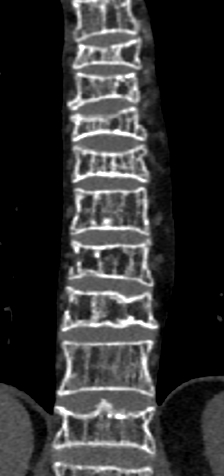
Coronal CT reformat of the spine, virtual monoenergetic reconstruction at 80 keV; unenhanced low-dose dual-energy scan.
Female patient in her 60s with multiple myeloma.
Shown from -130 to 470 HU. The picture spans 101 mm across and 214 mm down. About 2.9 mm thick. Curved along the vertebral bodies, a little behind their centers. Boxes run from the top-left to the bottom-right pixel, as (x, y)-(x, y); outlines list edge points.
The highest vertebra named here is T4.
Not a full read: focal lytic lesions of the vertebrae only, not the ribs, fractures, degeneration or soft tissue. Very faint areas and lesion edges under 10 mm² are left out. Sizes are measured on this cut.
Levels shown: T4 to L2.
Levels:
T4: (73, 0)-(138, 40); T5: (73, 39)-(142, 68); T6: (69, 73)-(139, 109); T7: (71, 108)-(146, 140); T8: (73, 147)-(148, 181); T9: (71, 188)-(148, 233); T10: (69, 242)-(152, 285); T11: (62, 287)-(157, 330); T12: (58, 341)-(155, 395); L1: (54, 403)-(155, 453); L2: (54, 462)-(152, 475)
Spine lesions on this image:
10 x 5 mm focal lytic lesion, seen as 2 separate areas, of which the first was measured, (106, 5)-(117, 27) and (123, 12)-(132, 28). Focal lytic lesion, 4 x 3 mm, at (92, 52)-(100, 59). Focal lytic lesion, 8 x 7 mm, at (121, 45)-(135, 62). 10 x 7 mm focal lytic lesion, seen as 2 separate areas, of which the first was measured, (82, 77)-(96, 98) and (117, 82)-(126, 93). 5 x 3 mm focal lytic lesion, at (78, 123)-(85, 133). 10 x 5 mm focal lytic lesion, at (106, 116)-(126, 129). 9 x 4 mm focal lytic lesion, at (80, 155)-(89, 173). Focal lytic lesion, 16 x 9 mm, seen as 3 separate areas, of which the first was measured, (123, 193)-(142, 227), (78, 201)-(105, 223) and (82, 196)-(92, 207). Focal lytic lesion, 14 x 9 mm, seen as 4 separate areas, of which the first was measured, outline (114, 248) (118, 248) (128, 256) (122, 273) (117, 273) (116, 271) (119, 263) (117, 257) (112, 254) (101, 257) (103, 250) (111, 250), (75, 248)-(96, 269), (131, 249)-(141, 276) and (103, 261)-(112, 273). 20 x 9 mm focal lytic lesion, seen as 2 separate areas, of which the first was measured, (105, 300)-(147, 320) and (68, 295)-(91, 319). 18 x 14 mm focal lytic lesion, outline (93, 347) (98, 348) (99, 360) (96, 364) (96, 369) (107, 374) (103, 378) (96, 377) (94, 383) (91, 385) (88, 383) (87, 370) (85, 370) (80, 377) (73, 370) (73, 354) (78, 349) (83, 351) (83, 368) (86, 370) (90, 359) (90, 351). Focal lytic lesion, 11 x 6 mm, seen as 3 separate areas, of which the first was measured, (68, 416)-(83, 438), (88, 419)-(96, 435) and (110, 423)-(119, 438). Focal lytic lesion, partly visible, at (77, 470)-(90, 475).
In all, 13 focal lytic lesions on this image.